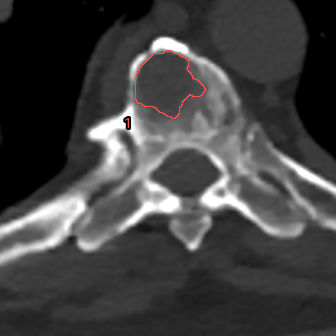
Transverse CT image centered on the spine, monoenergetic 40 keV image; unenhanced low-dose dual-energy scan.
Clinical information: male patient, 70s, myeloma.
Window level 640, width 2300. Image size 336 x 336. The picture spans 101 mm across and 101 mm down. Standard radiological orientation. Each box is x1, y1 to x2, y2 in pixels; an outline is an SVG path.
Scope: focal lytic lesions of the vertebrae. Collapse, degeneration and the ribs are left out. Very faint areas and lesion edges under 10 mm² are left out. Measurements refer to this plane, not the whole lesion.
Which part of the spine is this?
The slice lies in the thoracic spine.
Levels in the slice: T7 and T8.
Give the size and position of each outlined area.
1. 2.1 x 1.8 cm focal lytic lesion, outline M167 51L187 61L186 70L204 89L199 95L189 93L181 101L174 117L136 98V77L140 68L154 54Z.